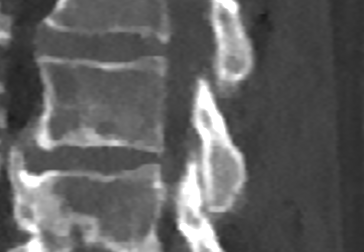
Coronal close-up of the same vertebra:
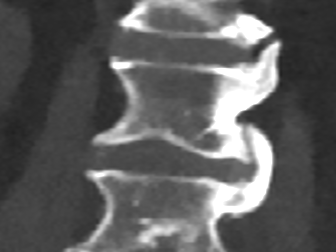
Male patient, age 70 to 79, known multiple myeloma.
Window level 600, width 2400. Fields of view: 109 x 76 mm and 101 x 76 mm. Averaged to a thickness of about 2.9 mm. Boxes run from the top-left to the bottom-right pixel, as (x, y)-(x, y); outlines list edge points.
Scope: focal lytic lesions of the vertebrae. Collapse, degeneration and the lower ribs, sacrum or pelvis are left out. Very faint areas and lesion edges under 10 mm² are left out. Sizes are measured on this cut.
Two enlarged CT reformats of a vertebra, sagittal then coronal, 40 keV virtual monoenergetic image; low-dose, no contrast.
The pictures show the lumbar spine.
Centered on L2. Also in view: L1 and L3.
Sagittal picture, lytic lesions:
- 11 x 7 mm osteolytic lesion, at (53, 66)-(75, 101).
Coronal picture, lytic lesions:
17 x 10 mm osteolytic lesion, at (157, 73)-(213, 107).
11 x 9 mm osteolytic lesion, at (113, 200)-(147, 232).
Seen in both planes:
Sagittal (53, 66)-(75, 101) matches coronal (157, 73)-(213, 107); AP 7 mm, transverse 17 mm, craniocaudal 11 mm.